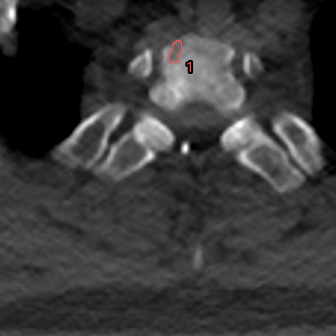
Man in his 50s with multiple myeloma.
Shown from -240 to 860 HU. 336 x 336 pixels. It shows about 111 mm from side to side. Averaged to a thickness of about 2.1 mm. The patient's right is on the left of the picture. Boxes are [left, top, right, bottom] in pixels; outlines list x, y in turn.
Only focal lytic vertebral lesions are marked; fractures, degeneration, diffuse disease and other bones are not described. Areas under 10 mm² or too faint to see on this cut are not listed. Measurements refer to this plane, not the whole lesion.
Transverse CT image centered on the spine, conventional reconstruction; unenhanced low-dose dual-energy scan.
Region: thoracic spine.
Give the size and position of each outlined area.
1. 7 x 3 mm osteolytic lesion, at [170, 41, 180, 61].